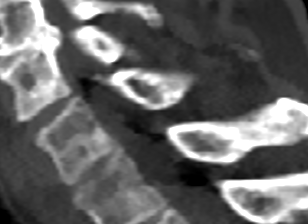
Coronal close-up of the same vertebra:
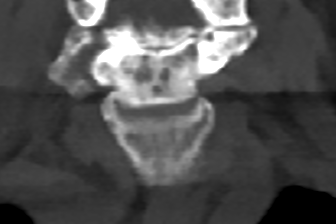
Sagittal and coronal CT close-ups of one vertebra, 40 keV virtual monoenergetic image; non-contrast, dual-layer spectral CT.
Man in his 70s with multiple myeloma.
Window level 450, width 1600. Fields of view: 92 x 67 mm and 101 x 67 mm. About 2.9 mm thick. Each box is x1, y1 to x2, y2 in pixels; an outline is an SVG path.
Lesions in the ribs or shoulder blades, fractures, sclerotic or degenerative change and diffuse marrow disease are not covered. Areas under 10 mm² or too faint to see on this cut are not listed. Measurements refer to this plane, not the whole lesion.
The pictures show the cervical and thoracic spine.
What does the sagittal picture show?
| Label | Size on this cut | Position |
|---|---|---|
| focal lytic lesion | 5 x 3 mm | x1=7 y1=14 x2=16 y2=30 |
| focal lytic lesion | 6 x 4 mm | x1=19 y1=74 x2=32 y2=90 |
| focal lytic lesion | 9 x 6 mm | outline M65 123L76 127L78 131L65 141L64 148L58 149L50 142V135L61 131Z |
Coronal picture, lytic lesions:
| Finding | Size | Location |
|---|---|---|
| focal lytic lesion | 8 x 5 mm | x1=127 y1=66 x2=152 y2=81 |
| focal lytic lesion | 14 x 5 mm | outline M203 116L207 117V121L194 137L190 148L182 151L173 150V144L180 143L186 132L193 130L192 123L200 121Z |
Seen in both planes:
Sagittal x1=50 y1=123 x2=78 y2=149 matches coronal x1=172 y1=116 x2=207 y2=151.